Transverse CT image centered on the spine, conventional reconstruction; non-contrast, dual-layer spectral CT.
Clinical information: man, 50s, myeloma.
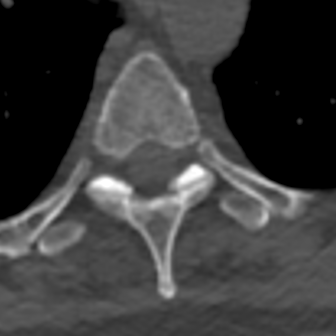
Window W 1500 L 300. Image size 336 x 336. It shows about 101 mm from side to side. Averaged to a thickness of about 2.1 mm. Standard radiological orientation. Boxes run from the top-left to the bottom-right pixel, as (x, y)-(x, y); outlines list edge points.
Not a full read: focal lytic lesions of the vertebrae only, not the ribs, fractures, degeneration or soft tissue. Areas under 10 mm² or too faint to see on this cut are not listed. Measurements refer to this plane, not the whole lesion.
Thoracic spine.
Vertebra: (93, 51)-(212, 297).
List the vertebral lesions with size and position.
Lytic lesion, 8 by 6 mm, at (148, 217)-(166, 241).